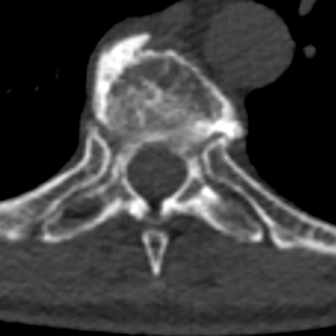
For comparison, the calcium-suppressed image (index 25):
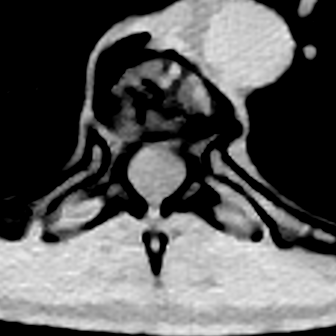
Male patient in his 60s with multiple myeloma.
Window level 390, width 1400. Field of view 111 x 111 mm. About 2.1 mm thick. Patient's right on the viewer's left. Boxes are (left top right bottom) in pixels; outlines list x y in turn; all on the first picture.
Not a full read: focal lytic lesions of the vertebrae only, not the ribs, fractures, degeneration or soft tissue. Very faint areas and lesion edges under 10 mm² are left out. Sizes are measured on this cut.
First image: axial CT slice, enlarged on the vertebra, standard (polyenergetic) image; low-dose technique without contrast.
Thoracic spine.
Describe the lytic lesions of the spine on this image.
Lytic lesion, 11 by 4 mm, at (193 83 209 113).
Total: one lytic lesion.